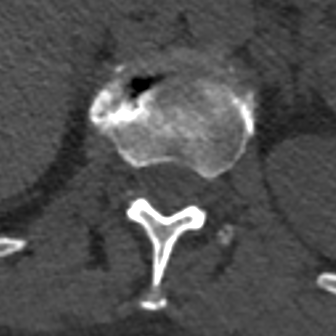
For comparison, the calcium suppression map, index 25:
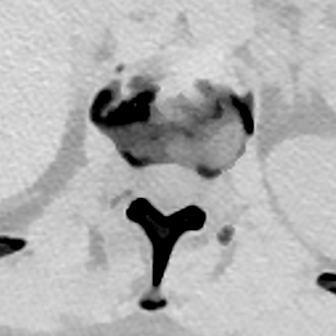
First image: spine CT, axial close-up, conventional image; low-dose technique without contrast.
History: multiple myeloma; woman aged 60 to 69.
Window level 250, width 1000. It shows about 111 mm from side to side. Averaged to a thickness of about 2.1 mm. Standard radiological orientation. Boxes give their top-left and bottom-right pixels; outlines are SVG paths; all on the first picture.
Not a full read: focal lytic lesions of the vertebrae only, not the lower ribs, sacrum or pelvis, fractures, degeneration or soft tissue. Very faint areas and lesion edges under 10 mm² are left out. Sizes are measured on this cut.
Region: lumbar spine.
The slice passes through L1.
Spine lesions on this image:
No lytic lesion was outlined on this cut.